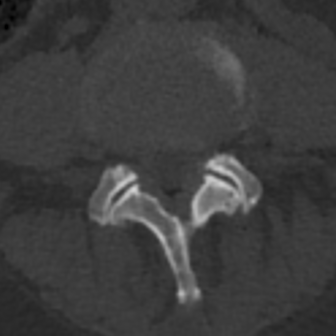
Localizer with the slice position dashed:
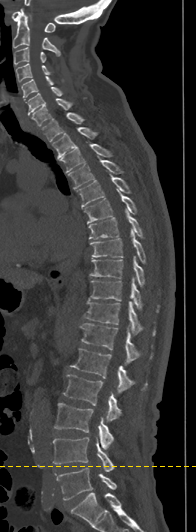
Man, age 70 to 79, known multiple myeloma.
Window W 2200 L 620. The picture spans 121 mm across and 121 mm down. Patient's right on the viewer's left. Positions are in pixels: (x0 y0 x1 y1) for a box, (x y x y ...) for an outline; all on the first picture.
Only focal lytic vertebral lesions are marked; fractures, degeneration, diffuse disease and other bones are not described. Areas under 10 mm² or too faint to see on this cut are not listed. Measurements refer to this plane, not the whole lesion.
Top picture: axial CT of the spine, zoomed in, conventional reconstruction; unenhanced low-dose dual-energy scan.
Levels in the slice: L4 and L5.
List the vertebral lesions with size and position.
No focal lytic lesion is marked on this image.